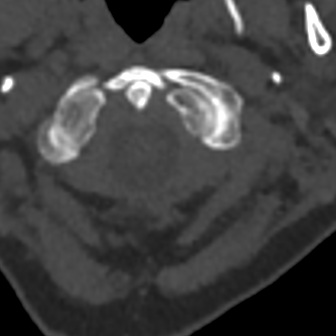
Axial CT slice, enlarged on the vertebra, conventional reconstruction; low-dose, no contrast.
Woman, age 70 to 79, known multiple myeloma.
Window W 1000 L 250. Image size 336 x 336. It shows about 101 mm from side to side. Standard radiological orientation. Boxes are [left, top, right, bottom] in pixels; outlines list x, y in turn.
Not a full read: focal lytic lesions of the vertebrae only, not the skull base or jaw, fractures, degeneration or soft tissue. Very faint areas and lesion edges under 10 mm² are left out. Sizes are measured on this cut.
The slice cuts parts of C1 and C2.
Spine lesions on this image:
No lytic lesion is recorded on this cut.